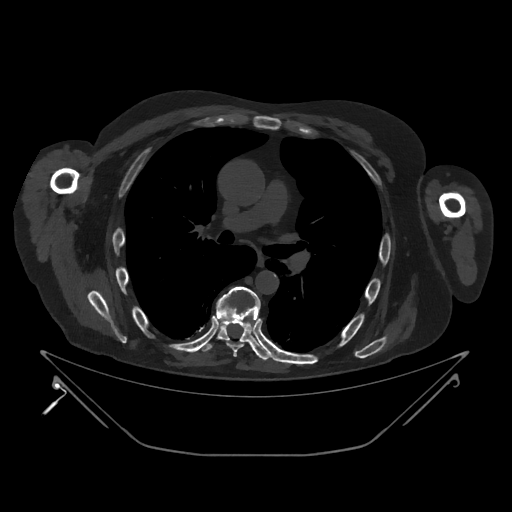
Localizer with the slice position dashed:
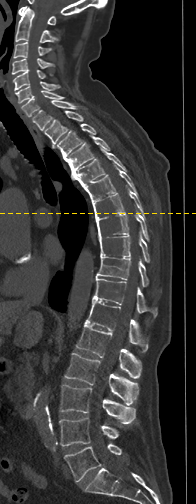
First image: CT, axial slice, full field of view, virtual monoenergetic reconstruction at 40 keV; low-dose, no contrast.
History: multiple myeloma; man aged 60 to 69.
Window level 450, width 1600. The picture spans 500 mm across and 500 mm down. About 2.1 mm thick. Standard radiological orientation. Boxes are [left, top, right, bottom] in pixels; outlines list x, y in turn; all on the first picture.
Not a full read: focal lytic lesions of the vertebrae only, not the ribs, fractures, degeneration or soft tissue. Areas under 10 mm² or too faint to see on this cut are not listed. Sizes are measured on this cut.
The slice cuts parts of T7 and T8.
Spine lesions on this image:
26 x 22 mm lytic lesion, outline [238, 290, 248, 292, 254, 299, 254, 305, 252, 307, 248, 306, 247, 308, 237, 313, 237, 308, 235, 306, 232, 307, 229, 305, 229, 298, 232, 292, 236, 293].